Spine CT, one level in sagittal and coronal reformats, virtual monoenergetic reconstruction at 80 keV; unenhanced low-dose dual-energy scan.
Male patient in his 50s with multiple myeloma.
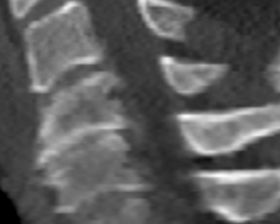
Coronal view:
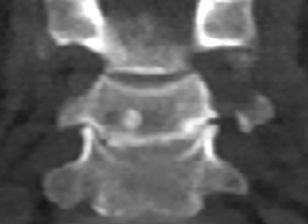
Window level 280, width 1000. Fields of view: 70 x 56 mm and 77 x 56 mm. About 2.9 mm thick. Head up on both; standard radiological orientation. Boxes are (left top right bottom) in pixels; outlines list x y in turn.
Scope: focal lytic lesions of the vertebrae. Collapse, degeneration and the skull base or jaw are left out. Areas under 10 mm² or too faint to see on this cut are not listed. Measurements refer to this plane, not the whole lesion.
Cervical spine.
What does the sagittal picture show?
| Finding | Size | Location |
|---|---|---|
| lytic lesion | 0.8 x 0.4 cm | (73 100 102 121) |
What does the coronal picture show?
| Label | Size on this cut | Position |
|---|---|---|
| lytic lesion | 0.6 x 0.4 cm | (142 111 164 126) |
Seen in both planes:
The lesion at (73 100 102 121) (sagittal) is the one at (142 111 164 126) (coronal): 7 mm front to back, 6 mm side to side, 5 mm tall.